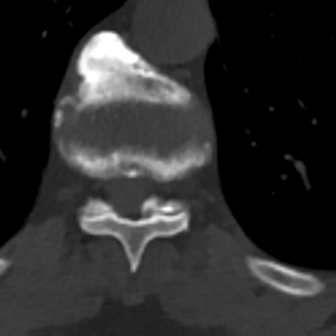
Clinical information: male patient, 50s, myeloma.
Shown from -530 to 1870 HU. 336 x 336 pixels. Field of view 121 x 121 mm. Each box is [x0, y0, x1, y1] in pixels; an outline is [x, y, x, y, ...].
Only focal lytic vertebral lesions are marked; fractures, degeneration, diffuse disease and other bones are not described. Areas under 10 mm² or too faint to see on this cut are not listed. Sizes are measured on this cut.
Transverse CT image centered on the spine, virtual monoenergetic reconstruction at 40 keV; low-dose technique without contrast.
The slice lies in the thoracic spine.
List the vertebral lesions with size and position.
No focal lytic lesion is marked on this image.